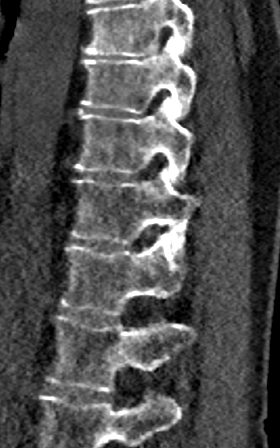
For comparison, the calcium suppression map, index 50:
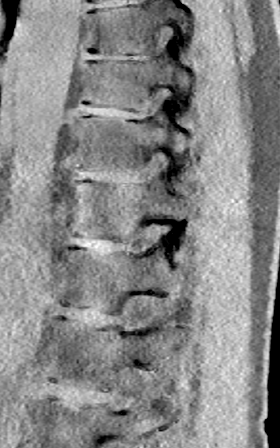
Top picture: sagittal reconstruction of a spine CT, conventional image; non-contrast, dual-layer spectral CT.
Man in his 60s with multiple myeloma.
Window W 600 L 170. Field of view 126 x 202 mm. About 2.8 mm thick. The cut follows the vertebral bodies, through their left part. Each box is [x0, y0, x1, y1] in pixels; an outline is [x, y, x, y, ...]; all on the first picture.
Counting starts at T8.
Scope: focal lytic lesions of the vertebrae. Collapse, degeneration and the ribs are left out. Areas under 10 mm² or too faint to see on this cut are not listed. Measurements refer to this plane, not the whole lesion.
Levels shown: T8 to L2.
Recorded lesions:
Lytic lesion, 8 by 5 mm, at [121, 187, 132, 203]. Lytic lesion, partly shown, outline [58, 421, 63, 421, 63, 424, 66, 427, 69, 427, 71, 423, 76, 423, 80, 426, 97, 427, 85, 427, 82, 429, 80, 435, 87, 439, 87, 443, 84, 447, 67, 447, 67, 442, 61, 437, 54, 438, 54, 436, 62, 436, 66, 439, 71, 437, 67, 431, 57, 430].
Total: two lytic lesions.